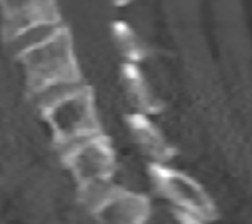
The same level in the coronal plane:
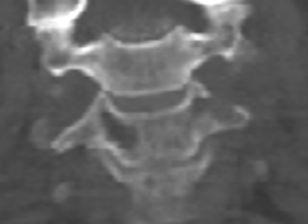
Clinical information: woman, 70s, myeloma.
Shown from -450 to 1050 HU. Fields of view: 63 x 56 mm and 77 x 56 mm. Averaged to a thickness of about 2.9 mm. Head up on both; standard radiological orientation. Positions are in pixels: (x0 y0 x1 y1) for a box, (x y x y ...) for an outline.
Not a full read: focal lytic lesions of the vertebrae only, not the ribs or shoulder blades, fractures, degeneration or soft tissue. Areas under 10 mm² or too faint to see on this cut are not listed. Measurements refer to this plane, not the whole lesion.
Spine CT, one level in sagittal and coronal reformats, conventional image; low-dose, no contrast.
Cervical spine.
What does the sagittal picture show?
Focal lytic lesion, 7 x 5 mm, at (57 101 77 130). 6 x 4 mm focal lytic lesion, at (103 201 118 222).
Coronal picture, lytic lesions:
11 x 5 mm focal lytic lesion, at (102 113 136 147).
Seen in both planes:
The lesion at (57 101 77 130) (sagittal) is the one at (102 113 136 147) (coronal): 5 mm front to back, 9 mm side to side, 9 mm tall.